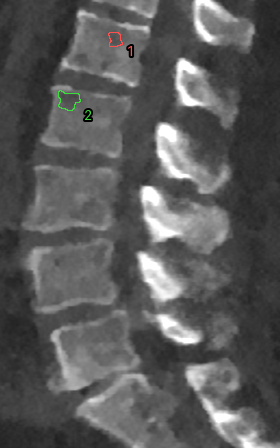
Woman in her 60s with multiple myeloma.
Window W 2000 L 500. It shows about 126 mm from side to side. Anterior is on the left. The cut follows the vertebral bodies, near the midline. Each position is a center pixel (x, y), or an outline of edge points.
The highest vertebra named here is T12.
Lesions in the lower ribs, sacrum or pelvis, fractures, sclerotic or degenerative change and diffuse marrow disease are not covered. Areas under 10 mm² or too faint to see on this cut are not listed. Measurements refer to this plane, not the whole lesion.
Spine CT, sagittal reformat, virtual monoenergetic reconstruction at 40 keV; unenhanced low-dose dual-energy scan.
Vertebrae in view: T12 to L5.
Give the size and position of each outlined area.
1. 7 mm lytic lesion, at center (115, 39).
2. 10 mm lytic lesion, at center (69, 100).